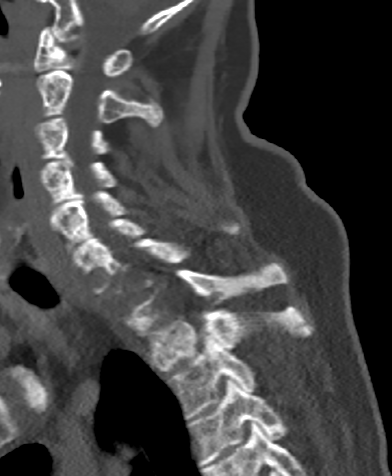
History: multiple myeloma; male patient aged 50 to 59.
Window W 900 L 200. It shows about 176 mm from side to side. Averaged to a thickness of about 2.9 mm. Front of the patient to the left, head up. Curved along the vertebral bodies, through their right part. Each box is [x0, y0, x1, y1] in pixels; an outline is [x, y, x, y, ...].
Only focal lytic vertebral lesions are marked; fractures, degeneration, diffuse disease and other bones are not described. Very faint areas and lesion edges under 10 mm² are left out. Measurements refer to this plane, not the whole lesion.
Sagittal reconstruction of a spine CT, virtual monoenergetic reconstruction at 80 keV; low-dose, no contrast.
Vertebrae in view: C1 to T5.
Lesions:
0.5 x 0.2 cm focal osteolytic lesion, at [50, 175, 55, 186]. Focal osteolytic lesion, 0.5 x 0.3 cm, at [80, 254, 89, 261]. 1.4 x 0.9 cm focal osteolytic lesion, in 3 parts (size of the first), [87, 267, 118, 286], [132, 277, 143, 284] and [126, 288, 134, 299]. Focal osteolytic lesion, 1.1 x 0.6 cm, in 2 parts (size of the first), [187, 367, 211, 381] and [204, 360, 216, 369]. 0.5 x 0.3 cm focal osteolytic lesion, at [204, 427, 214, 434].
Summary: five focal osteolytic lesions. The largest measures 1.4 x 0.9 cm.